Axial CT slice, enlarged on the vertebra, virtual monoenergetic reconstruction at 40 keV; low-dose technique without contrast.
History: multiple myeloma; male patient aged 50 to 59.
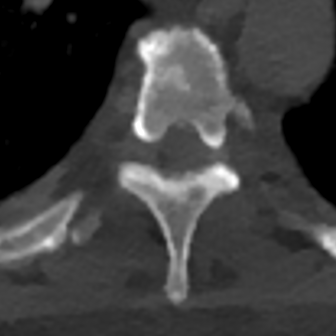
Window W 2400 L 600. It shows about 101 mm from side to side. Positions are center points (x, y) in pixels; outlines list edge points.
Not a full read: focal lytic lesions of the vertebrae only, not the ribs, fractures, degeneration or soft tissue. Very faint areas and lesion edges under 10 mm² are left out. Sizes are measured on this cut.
The slice lies in the thoracic spine.
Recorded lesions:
No lytic lesion is recorded on this cut.